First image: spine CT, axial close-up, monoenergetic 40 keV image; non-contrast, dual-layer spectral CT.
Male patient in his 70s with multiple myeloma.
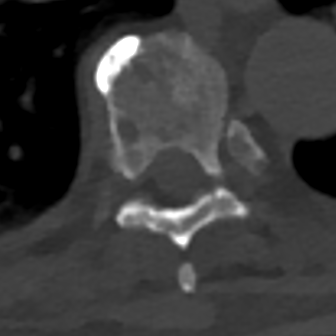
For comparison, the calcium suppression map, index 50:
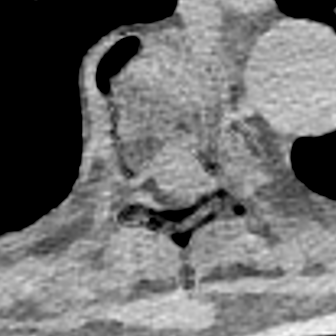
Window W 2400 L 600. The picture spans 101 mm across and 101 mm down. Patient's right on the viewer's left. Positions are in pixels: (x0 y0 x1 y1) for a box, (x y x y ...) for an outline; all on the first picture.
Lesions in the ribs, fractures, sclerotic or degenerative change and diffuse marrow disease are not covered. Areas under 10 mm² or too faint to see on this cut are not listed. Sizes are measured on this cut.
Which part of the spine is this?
Region: thoracic spine.
The vertebra's cross-section is at (94 36 246 246).
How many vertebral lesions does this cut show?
Two lytic lesions.
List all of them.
Lytic lesion, 0.8 x 0.6 cm, at (117 120 139 142).
Lytic lesion, 0.8 x 0.4 cm, at (133 62 155 82).